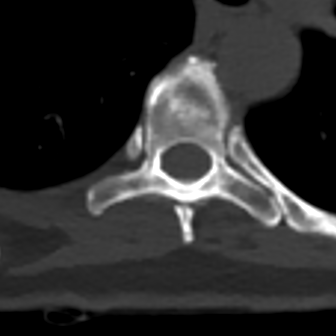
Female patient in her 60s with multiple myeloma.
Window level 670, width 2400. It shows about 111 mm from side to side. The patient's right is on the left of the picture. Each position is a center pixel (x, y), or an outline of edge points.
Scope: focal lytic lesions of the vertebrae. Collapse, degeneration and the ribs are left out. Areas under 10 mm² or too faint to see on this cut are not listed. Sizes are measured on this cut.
Transverse CT image centered on the spine, monoenergetic 40 keV image; low-dose, no contrast.
Thoracic spine.
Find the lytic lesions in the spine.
No lytic lesion is recorded on this cut.